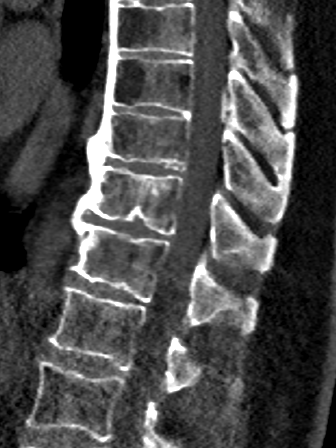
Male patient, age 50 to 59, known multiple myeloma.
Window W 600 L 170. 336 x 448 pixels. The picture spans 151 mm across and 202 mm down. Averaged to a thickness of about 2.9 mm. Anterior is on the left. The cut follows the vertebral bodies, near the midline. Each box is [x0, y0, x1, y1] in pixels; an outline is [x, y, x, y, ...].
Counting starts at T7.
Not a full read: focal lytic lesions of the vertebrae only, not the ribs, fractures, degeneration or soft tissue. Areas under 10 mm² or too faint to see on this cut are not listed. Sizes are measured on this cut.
Spine CT, sagittal reformat, standard (polyenergetic) image; non-contrast, dual-layer spectral CT.
Vertebrae in view: T7 to L2.
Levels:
T7: [111, 0, 292, 67]; T8: [110, 3, 297, 126]; T9: [105, 52, 294, 182]; T10: [90, 106, 288, 221]; T11: [72, 142, 275, 270]; T12: [71, 220, 258, 330]; L1: [50, 288, 240, 392]; L2: [26, 362, 177, 447]
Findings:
22 by 18 mm focal lytic lesion, outline [129, 7, 138, 7, 150, 16, 155, 15, 158, 18, 158, 29, 153, 38, 134, 43, 131, 46, 120, 46, 118, 42, 120, 10]. Focal lytic lesion, 11 by 3 mm, at [183, 11, 190, 34]. 21 by 13 mm focal lytic lesion, outline [124, 60, 136, 60, 145, 73, 140, 88, 140, 96, 134, 97, 129, 104, 116, 101, 115, 99, 118, 66]. Focal lytic lesion, 8 by 5 mm, at [178, 75, 188, 92]. 8 by 5 mm focal lytic lesion, at [174, 126, 186, 141]. Focal lytic lesion, 5 by 4 mm, at [128, 251, 139, 260]. 10 by 9 mm focal lytic lesion, outline [81, 311, 94, 311, 97, 315, 97, 321, 92, 330, 87, 330, 76, 322, 78, 314].
In all, seven focal lytic lesions on this image.